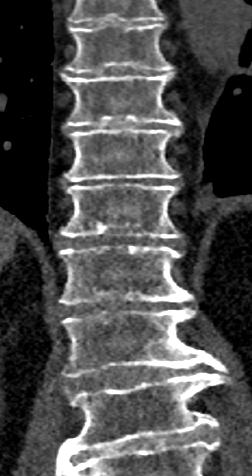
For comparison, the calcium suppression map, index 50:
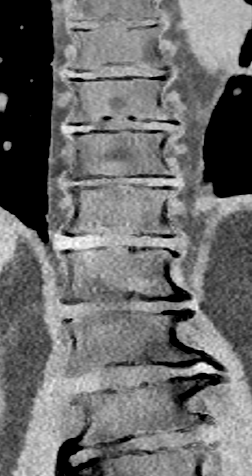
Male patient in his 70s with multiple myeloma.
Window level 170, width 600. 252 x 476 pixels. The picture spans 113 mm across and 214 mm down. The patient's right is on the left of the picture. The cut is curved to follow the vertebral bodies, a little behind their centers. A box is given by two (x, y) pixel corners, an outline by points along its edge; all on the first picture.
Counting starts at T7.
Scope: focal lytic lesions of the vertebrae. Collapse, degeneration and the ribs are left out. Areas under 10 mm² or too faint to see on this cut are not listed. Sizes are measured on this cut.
First image: coronal reconstruction of a spine CT, conventional image; non-contrast, dual-layer spectral CT.
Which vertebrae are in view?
The image shows T7 to L3.
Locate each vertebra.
T7: (70, 0)-(162, 21)
T8: (66, 24)-(171, 72)
T9: (64, 76)-(177, 125)
T10: (66, 130)-(177, 179)
T11: (61, 184)-(180, 237)
T12: (59, 246)-(192, 304)
L1: (63, 308)-(223, 376)
L2: (61, 373)-(225, 454)
L3: (57, 442)-(218, 475)
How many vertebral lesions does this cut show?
One focal osteolytic lesion.
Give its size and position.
- Focal osteolytic lesion, 12 by 5 mm, at (129, 33)-(140, 57).